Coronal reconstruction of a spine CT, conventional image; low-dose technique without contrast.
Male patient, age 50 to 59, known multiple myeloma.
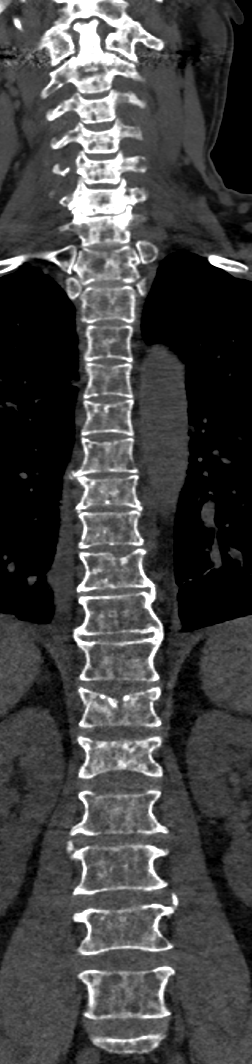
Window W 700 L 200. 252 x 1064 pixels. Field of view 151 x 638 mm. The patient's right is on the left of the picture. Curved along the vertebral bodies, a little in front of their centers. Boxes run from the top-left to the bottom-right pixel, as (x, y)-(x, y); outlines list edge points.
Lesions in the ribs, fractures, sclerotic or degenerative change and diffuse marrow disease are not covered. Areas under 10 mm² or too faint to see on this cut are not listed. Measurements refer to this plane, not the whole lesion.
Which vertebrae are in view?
Vertebrae in view: C1 to L5.
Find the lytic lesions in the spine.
Lytic lesion, 17 x 8 mm, at (77, 63)-(103, 79); mean about 100 HU.
Lytic lesion, 6 x 4 mm, at (99, 196)-(108, 203).
Lytic lesion, 9 x 5 mm, at (81, 224)-(88, 238).
Lytic lesion, 10 x 6 mm, at (99, 228)-(114, 239); mean about 110 HU.
Lytic lesion, 16 x 8 mm, seen as 2 separate areas, of which the first was measured, (120, 252)-(134, 277) and (92, 258)-(104, 271); mean about 110 HU.
Lytic lesion, 16 x 9 mm, seen as 3 separate areas, of which the first was measured, (115, 292)-(130, 317), (97, 293)-(108, 310) and (85, 306)-(90, 316); mean about 100 HU.
Lytic lesion, 20 x 13 mm, seen as 2 separate areas, of which the first was measured, (91, 329)-(114, 355) and (110, 328)-(127, 355); mean about 100 HU.
Lytic lesion, 13 x 7 mm, seen as 2 separate areas, of which the first was measured, (107, 379)-(125, 390) and (93, 376)-(103, 392); mean about 60 HU.
Lytic lesion, 17 x 13 mm, seen as 2 separate areas, of which the first was measured, (106, 404)-(127, 428) and (88, 415)-(101, 428); mean about 80 HU.
Lytic lesion, 13 x 9 mm, at (87, 445)-(104, 462); mean about 80 HU.
Lytic lesion, 6 x 4 mm, at (126, 462)-(133, 468).
Lytic lesion, 6 x 5 mm, at (118, 488)-(125, 496).
Lytic lesion, 22 x 13 mm, outline (114, 517) (122, 521) (117, 524) (120, 530) (123, 530) (126, 527) (125, 519) (130, 524) (131, 529) (128, 533) (130, 537) (127, 541) (122, 541) (122, 534) (115, 534) (105, 525) (98, 522) (101, 520) (106, 520); mean about 60 HU.
Lytic lesion, 16 x 8 mm, seen as 3 separate areas, of which the first was measured, (126, 555)-(141, 580), (90, 570)-(118, 583) and (87, 556)-(97, 569); mean about 70 HU.
Lytic lesion, 43 x 20 mm, outline (110, 599) (121, 600) (123, 602) (122, 614) (133, 619) (137, 618) (136, 614) (139, 612) (132, 605) (136, 602) (141, 603) (155, 624) (148, 622) (143, 628) (122, 628) (117, 631) (111, 631) (110, 625) (116, 623) (117, 619) (114, 617) (112, 620) (103, 619) (105, 614) (109, 616) (117, 614) (115, 609) (110, 609) (102, 610) (97, 615) (98, 628) (95, 629) (91, 626) (90, 617) (93, 612) (88, 607) (88, 602) (97, 600) (99, 604) (107, 604); mean about 50 HU.
Lytic lesion, 27 x 12 mm, seen as 3 separate areas, of which the first was measured, outline (136, 644) (146, 644) (151, 646) (149, 655) (144, 659) (144, 662) (140, 662) (142, 659) (141, 658) (133, 657) (126, 661) (124, 665) (119, 665) (115, 667) (111, 666) (113, 659) (112, 657) (114, 654) (107, 652) (109, 648) (125, 648) (124, 653) (120, 656) (133, 656) (135, 651) (134, 645), (87, 645)-(105, 676) and (145, 670)-(151, 678); mean about 60 HU.
Lytic lesion, 7 x 4 mm, at (95, 696)-(105, 704).
Lytic lesion, 5 x 3 mm, at (147, 764)-(154, 769).
Lytic lesion, 25 x 18 mm, seen as 2 separate areas, of which the first was measured, outline (86, 795) (89, 795) (94, 800) (92, 802) (92, 805) (94, 807) (98, 807) (99, 804) (102, 802) (101, 800) (103, 799) (114, 798) (116, 800) (116, 803) (112, 805) (113, 807) (108, 810) (109, 815) (100, 817) (109, 825) (109, 828) (103, 832) (98, 830) (98, 825) (94, 825) (89, 820) (90, 805) (88, 799) (85, 797) and (139, 795)-(152, 804); mean about 80 HU.
Lytic lesion, 42 x 24 mm, outline (126, 848) (130, 848) (135, 853) (139, 850) (144, 852) (147, 858) (148, 882) (139, 885) (130, 885) (127, 881) (125, 884) (114, 882) (114, 876) (108, 871) (111, 871) (116, 865) (101, 857) (92, 864) (95, 868) (95, 881) (99, 885) (108, 886) (87, 888) (86, 875) (89, 867) (85, 862) (87, 852) (90, 849) (109, 851) (112, 855) (119, 854); mean about 80 HU.
Lytic lesion, 27 x 15 mm, seen as 3 separate areas, of which the first was measured, outline (92, 913) (96, 913) (98, 915) (97, 918) (100, 921) (107, 923) (104, 926) (108, 931) (110, 931) (112, 928) (130, 928) (131, 929) (128, 935) (113, 939) (109, 944) (103, 942) (103, 940) (98, 937) (93, 937) (91, 935) (93, 926) (89, 921) (89, 916), (136, 921)-(146, 930) and (107, 916)-(116, 923); mean about 90 HU.
Lytic lesion, 7 x 6 mm, at (156, 938)-(166, 947).
Lytic lesion, 28 x 12 mm, outline (112, 973) (117, 973) (120, 976) (120, 981) (116, 984) (113, 984) (110, 988) (111, 994) (106, 1001) (108, 1011) (105, 1014) (95, 1014) (96, 1006) (98, 1003) (98, 996) (100, 992) (99, 986) (101, 983) (101, 978) (106, 975) (111, 975); mean about 60 HU.
Lytic lesion, 20 x 10 mm, seen as 2 separate areas, of which the first was measured, (126, 995)-(158, 1012) and (144, 972)-(159, 991); mean about 40 HU.